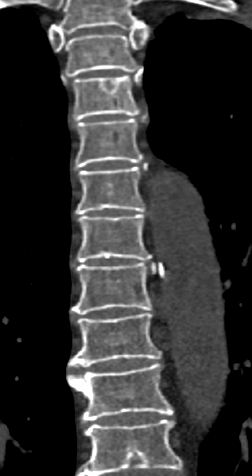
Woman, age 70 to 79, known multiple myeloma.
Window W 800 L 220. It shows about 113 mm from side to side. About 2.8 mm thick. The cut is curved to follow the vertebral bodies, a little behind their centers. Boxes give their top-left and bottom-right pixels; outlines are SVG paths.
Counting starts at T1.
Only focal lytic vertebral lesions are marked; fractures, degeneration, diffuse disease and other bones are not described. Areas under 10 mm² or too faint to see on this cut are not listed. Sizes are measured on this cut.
Coronal CT reformat of the spine, standard (polyenergetic) image; low-dose, no contrast.
Levels shown: T1 to T10.
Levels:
T1: x1=61 y1=0 x2=135 y2=33; T2: x1=66 y1=34 x2=135 y2=76; T3: x1=72 y1=76 x2=138 y2=119; T4: x1=76 y1=119 x2=141 y2=166; T5: x1=76 y1=168 x2=145 y2=213; T6: x1=78 y1=215 x2=151 y2=260; T7: x1=74 y1=264 x2=151 y2=313; T8: x1=70 y1=314 x2=160 y2=365; T9: x1=68 y1=365 x2=172 y2=420; T10: x1=77 y1=420 x2=182 y2=475
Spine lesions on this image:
8 x 2 mm focal lytic lesion, at x1=88 y1=236 x2=93 y2=253. Focal lytic lesion, 8 x 3 mm, at x1=136 y1=283 x2=143 y2=300.
Total: two focal lytic lesions.